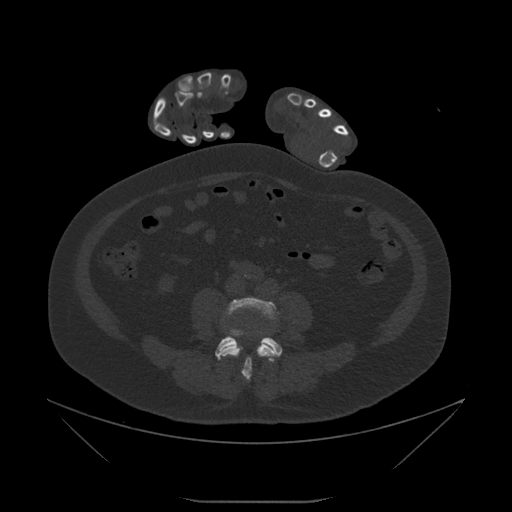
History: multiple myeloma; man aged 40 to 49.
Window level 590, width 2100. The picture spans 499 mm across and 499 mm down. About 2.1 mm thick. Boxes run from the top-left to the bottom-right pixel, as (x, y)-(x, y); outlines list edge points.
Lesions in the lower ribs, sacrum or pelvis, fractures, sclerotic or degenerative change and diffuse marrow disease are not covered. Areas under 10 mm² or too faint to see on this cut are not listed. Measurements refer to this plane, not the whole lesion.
CT, axial slice, full field of view, conventional image; low-dose, no contrast.
Lumbar spine.
The slice cuts parts of L4 and L5.
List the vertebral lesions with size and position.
No lytic lesion is recorded on this cut.